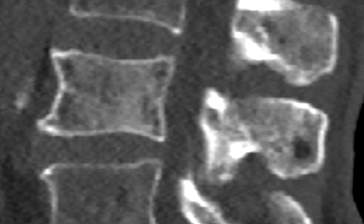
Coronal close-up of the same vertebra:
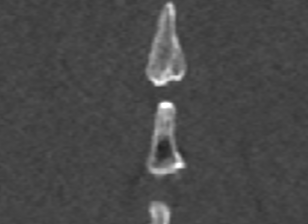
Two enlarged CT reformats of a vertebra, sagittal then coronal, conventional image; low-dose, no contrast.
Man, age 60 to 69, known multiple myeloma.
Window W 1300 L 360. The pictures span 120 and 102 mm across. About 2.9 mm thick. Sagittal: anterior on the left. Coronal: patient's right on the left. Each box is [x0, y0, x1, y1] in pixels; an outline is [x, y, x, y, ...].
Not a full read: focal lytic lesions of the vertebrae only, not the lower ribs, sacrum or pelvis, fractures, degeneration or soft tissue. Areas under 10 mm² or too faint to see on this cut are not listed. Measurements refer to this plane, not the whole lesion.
Region: lumbar spine.
Centered on L3. Also in view: L2 and L4.
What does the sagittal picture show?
7 x 4 mm focal osteolytic lesion, at [295, 139, 308, 159]. Focal osteolytic lesion, 7 x 4 mm, at [117, 188, 128, 207].
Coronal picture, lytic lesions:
Focal osteolytic lesion, 7 x 4 mm, at [158, 140, 171, 159].
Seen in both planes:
The lesion at [295, 139, 308, 159] (sagittal) is the one at [158, 140, 171, 159] (coronal): 4 mm front to back, 4 mm side to side, 7 mm tall.